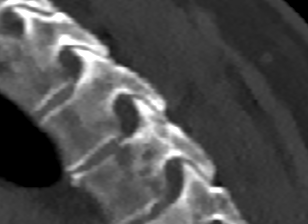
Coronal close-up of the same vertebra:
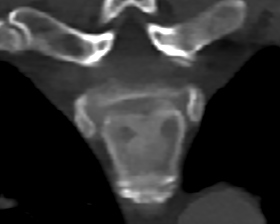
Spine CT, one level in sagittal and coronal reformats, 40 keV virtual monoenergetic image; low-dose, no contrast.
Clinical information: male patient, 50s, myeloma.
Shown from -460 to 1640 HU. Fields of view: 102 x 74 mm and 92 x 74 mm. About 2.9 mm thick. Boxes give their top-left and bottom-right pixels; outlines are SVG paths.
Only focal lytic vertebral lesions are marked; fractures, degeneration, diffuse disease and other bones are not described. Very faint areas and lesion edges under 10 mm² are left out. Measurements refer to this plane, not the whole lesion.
Region: thoracic spine.
The pictures are centered on T3. Also in view: T1, T2, T4 and T5.
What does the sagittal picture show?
- 13 by 7 mm lytic lesion, outline M54 69L68 70L67 79L52 77L46 92L39 93L33 87V76H36L39 71Z.
- 14 by 7 mm lytic lesion, outline M66 109L78 116L79 125L90 135L87 146L81 148L73 145L65 128L59 123V116Z.
- 11 by 6 mm lytic lesion, outline M126 146L129 147L132 161L129 165L132 174L130 179L115 158L118 149Z.
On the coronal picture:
- 6 by 4 mm lytic lesion, at x1=118 y1=127 x2=135 y2=138.
- 19 by 6 mm lytic lesion, outline M170 119L177 124V140L168 162V169L160 174L156 169L166 160V151L169 147L161 132V127L166 120Z.
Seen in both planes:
The lesion at x1=59 y1=109 x2=91 y2=148 (sagittal) is the one at x1=156 y1=119 x2=177 y2=174 (coronal).